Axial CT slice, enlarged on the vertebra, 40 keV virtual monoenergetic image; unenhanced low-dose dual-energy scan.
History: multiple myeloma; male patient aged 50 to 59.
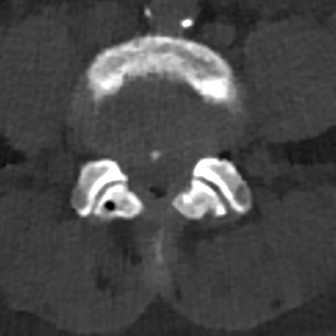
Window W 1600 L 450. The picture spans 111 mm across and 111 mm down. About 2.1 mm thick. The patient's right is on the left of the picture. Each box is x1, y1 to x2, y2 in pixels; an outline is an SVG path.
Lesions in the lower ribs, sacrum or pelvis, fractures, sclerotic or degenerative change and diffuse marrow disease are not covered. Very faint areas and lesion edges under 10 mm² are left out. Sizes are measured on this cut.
Lumbar spine.
The slice cuts parts of L4 and L5.
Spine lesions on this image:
No lytic lesion was outlined on this cut.